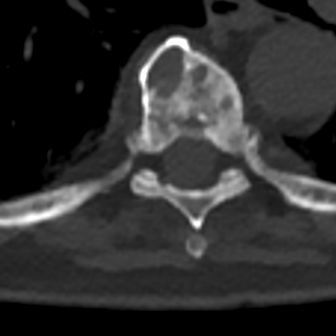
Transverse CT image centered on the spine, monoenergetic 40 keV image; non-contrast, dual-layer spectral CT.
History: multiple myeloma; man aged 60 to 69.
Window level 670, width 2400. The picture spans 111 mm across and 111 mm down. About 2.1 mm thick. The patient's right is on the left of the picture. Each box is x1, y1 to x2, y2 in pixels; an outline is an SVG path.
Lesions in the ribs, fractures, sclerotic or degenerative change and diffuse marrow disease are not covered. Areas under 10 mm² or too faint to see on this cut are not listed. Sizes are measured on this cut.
Region: thoracic spine.
Levels in the slice: T6 and T7.
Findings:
- Osteolytic lesion, 16 x 11 mm, at x1=146 y1=48 x2=182 y2=94.
- Osteolytic lesion, 8 x 4 mm, at x1=182 y1=116 x2=206 y2=127.
- Osteolytic lesion, 6 x 4 mm, at x1=195 y1=66 x2=206 y2=81.